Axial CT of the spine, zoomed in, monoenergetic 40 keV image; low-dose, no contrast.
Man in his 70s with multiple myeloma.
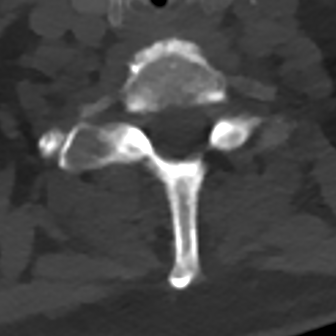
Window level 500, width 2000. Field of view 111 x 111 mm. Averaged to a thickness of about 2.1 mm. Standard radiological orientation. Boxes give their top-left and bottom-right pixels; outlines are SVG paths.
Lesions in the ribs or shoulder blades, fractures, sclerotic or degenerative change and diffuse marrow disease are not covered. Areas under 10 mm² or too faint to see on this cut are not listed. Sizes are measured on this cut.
Region: cervical and thoracic spine.
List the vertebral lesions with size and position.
No lytic lesion is recorded on this cut.